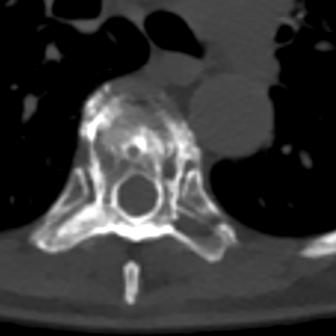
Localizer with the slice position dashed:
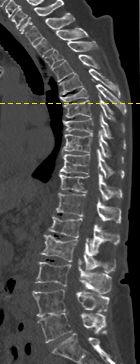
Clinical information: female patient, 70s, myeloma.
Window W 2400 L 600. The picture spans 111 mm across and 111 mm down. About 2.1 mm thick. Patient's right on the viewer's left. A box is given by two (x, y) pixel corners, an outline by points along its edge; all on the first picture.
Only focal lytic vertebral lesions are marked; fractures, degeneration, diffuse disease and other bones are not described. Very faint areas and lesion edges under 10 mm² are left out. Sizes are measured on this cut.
Top picture: spine CT, axial close-up, 40 keV virtual monoenergetic image; non-contrast, dual-layer spectral CT.
Levels in the slice: T6 and T7.
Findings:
Osteolytic lesion, 12 by 4 mm, in 2 parts (size of the first), (94, 133)-(113, 167) and (164, 158)-(175, 176).
In all, one osteolytic lesion on this image.